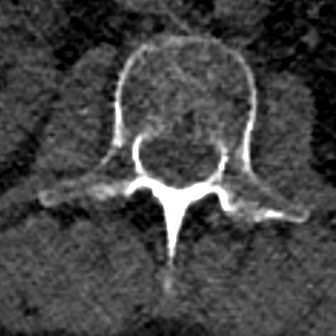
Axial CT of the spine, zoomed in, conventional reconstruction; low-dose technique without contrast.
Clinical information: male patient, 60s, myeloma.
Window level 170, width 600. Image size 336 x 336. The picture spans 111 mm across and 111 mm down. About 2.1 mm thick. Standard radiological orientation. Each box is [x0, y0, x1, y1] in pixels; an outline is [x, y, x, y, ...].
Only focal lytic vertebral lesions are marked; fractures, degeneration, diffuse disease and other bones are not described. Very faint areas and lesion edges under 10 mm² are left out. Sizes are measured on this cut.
Lumbar spine.
Findings:
| Finding | Size | Location |
|---|---|---|
| osteolytic lesion | 0.8 x 0.5 cm | [233, 92, 249, 114] |